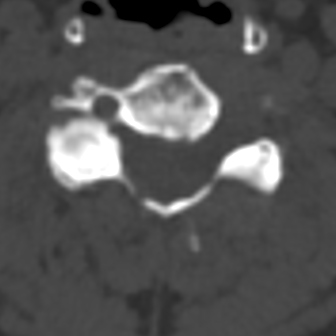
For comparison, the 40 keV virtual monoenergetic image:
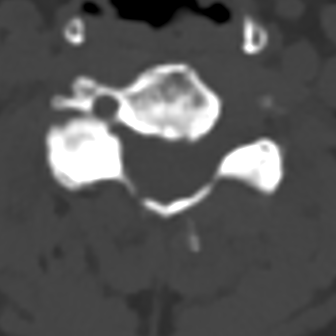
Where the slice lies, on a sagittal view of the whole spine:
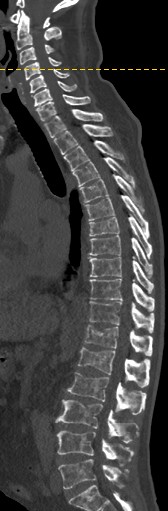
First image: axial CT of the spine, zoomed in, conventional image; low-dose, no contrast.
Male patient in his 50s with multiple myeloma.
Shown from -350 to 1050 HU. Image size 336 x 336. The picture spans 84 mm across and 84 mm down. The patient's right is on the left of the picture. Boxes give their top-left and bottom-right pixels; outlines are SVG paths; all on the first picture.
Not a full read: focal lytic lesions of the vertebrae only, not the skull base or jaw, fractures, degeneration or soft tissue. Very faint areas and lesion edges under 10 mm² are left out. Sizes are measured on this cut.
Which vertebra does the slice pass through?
The slice cuts parts of C4 and C5.
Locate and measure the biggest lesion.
- Lytic lesion, 5 mm, at x1=172 y1=73 x2=189 y2=89.